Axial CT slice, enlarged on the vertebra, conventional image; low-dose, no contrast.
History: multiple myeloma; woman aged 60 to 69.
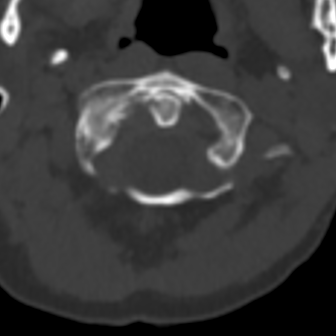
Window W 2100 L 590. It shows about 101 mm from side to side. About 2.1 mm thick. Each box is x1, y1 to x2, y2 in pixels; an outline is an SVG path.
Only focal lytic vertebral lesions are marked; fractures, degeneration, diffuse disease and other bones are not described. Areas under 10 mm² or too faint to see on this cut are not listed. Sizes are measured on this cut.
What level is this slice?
The slice cuts parts of C1 and C2.
Vertebra: x1=76 y1=72 x2=291 y2=206.
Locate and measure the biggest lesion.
No focal lytic lesion is marked on this image.